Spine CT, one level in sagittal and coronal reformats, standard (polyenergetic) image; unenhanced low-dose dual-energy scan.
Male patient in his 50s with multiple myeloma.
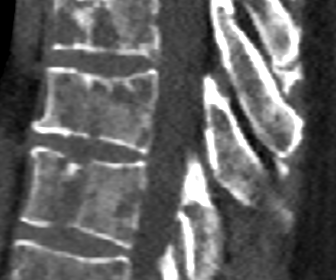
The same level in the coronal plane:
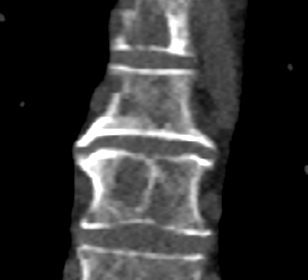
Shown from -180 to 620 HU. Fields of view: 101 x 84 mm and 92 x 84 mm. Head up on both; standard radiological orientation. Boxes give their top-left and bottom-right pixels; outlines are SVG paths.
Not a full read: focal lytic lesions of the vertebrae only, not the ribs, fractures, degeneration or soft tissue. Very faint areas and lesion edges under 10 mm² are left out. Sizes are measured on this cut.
The pictures show the thoracic spine.
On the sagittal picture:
- Osteolytic lesion, 12 x 9 mm, seen as 2 separate areas, of which the first was measured, x1=48 y1=10 x2=85 y2=44 and x1=93 y1=7 x2=118 y2=46; attenuation near 70 HU.
- Osteolytic lesion, 12 x 8 mm, seen as 3 separate areas, of which the first was measured, x1=113 y1=79 x2=151 y2=108, outline M57 91L64 92L65 98L72 102V122L79 125L77 130L61 123V115L67 111L65 104L55 96Z and x1=87 y1=110 x2=99 y2=136; attenuation near 60 HU.
- Osteolytic lesion, 6 x 4 mm, at x1=214 y1=112 x2=226 y2=128.
- Osteolytic lesion, 18 x 10 mm, outline M81 170L85 172L86 178L82 188L84 195L76 209V217L66 224H54L45 217L48 212V199L59 197L64 191L63 183L76 179Z; attenuation near 60 HU.
- Osteolytic lesion, 10 x 5 mm, at x1=113 y1=191 x2=141 y2=216.
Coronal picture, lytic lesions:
Osteolytic lesion, partly visible, at x1=126 y1=0 x2=167 y2=46; attenuation near 70 HU.
Osteolytic lesion, 7 x 5 mm, seen as 3 separate areas, of which the first was measured, x1=119 y1=95 x2=137 y2=115, x1=149 y1=113 x2=168 y2=126 and x1=154 y1=92 x2=166 y2=110.
Osteolytic lesion, 4 x 3 mm, at x1=153 y1=77 x2=167 y2=86.
Osteolytic lesion, 15 x 10 mm, seen as 3 separate areas, of which the first was measured, x1=113 y1=159 x2=147 y2=206, x1=146 y1=183 x2=173 y2=226 and x1=158 y1=161 x2=180 y2=174; attenuation near 60 HU.